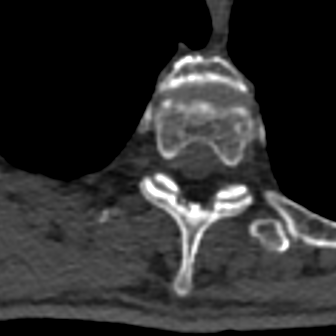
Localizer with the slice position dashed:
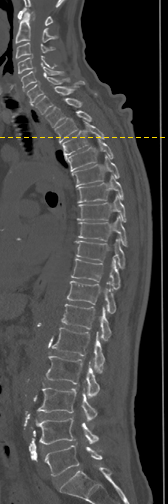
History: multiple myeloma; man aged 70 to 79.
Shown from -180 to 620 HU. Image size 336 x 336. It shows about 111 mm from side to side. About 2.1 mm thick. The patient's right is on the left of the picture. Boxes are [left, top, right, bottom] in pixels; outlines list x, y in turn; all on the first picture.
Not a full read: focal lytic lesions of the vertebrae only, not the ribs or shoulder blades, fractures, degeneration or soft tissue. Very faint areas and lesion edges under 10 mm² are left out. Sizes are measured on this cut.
First image: transverse CT image centered on the spine, conventional reconstruction; low-dose technique without contrast.
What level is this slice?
The slice cuts parts of T2, T3 and T4.
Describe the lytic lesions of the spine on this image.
No lytic lesion was outlined on this cut.